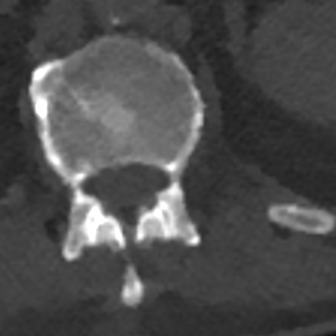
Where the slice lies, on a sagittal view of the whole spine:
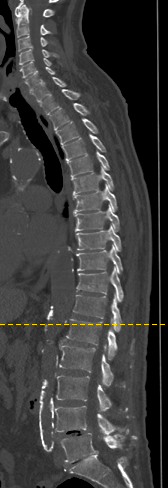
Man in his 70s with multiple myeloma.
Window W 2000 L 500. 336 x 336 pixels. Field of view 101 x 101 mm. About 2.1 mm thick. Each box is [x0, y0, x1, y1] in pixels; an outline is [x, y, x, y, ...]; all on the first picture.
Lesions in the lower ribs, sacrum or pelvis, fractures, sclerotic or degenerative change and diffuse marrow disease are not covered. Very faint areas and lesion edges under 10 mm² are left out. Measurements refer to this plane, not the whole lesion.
First image: axial CT of the spine, zoomed in, virtual monoenergetic reconstruction at 40 keV; low-dose, no contrast.
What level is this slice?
The slice cuts parts of T12 and L1.
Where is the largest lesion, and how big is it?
No focal lytic lesion is marked on this image.